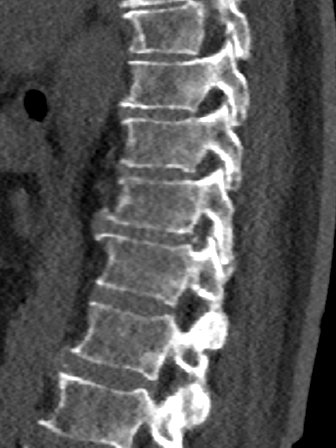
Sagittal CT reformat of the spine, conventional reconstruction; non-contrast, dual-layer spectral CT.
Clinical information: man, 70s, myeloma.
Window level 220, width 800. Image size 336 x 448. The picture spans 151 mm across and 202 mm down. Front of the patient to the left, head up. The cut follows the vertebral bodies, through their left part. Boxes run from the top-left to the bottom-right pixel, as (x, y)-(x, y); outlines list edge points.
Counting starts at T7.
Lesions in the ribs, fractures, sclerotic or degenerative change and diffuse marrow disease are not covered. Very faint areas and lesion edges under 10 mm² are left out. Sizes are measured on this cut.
Levels shown: T7 to L2.
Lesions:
14 mm lytic lesion, at (141, 21)-(164, 47).
11 mm lytic lesion, at (159, 72)-(175, 92).
6 mm lytic lesion, at (131, 187)-(144, 194).
6 mm lytic lesion, at (117, 243)-(128, 251).
8 mm lytic lesion, at (87, 337)-(102, 354).
8 mm lytic lesion, at (57, 417)-(70, 431).